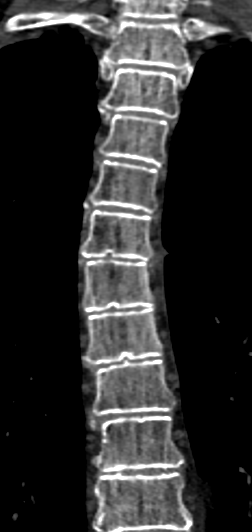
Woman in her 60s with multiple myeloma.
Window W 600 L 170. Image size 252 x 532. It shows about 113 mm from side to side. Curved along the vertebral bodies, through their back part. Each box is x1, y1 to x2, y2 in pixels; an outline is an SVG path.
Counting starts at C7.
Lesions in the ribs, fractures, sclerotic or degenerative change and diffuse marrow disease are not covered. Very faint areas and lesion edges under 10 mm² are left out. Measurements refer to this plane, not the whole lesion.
Coronal CT reformat of the spine, standard (polyenergetic) image; low-dose, no contrast.
Levels shown: C7 to T10.
Spine lesions on this image:
Focal lytic lesion, 0.8 x 0.6 cm, at x1=108 y1=88 x2=122 y2=104. 0.5 x 0.3 cm focal lytic lesion, at x1=153 y1=77 x2=159 y2=87. 1.5 x 0.7 cm focal lytic lesion, at x1=95 y1=168 x2=114 y2=199. Focal lytic lesion, 1.0 x 0.7 cm, seen as 2 separate areas, of which the first was measured, x1=93 y1=227 x2=108 y2=248 and x1=95 y1=216 x2=107 y2=226. 1.4 x 0.6 cm focal lytic lesion, at x1=108 y1=267 x2=122 y2=297. 0.5 x 0.3 cm focal lytic lesion, at x1=119 y1=321 x2=126 y2=331. 0.6 x 0.4 cm focal lytic lesion, at x1=117 y1=396 x2=126 y2=408. Focal lytic lesion, 1.1 x 0.7 cm, at x1=106 y1=425 x2=126 y2=445. Focal lytic lesion, 0.8 x 0.6 cm, at x1=152 y1=422 x2=164 y2=438. Focal lytic lesion, 1.1 x 0.4 cm, at x1=105 y1=483 x2=113 y2=507. Focal lytic lesion, 1.2 x 0.8 cm, at x1=160 y1=482 x2=179 y2=506.
In all, eleven focal lytic lesions on this image.